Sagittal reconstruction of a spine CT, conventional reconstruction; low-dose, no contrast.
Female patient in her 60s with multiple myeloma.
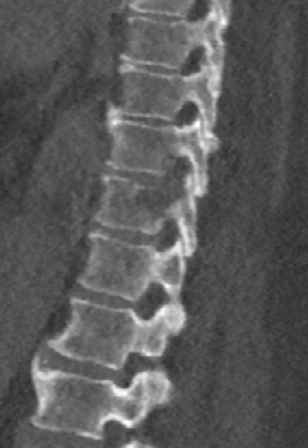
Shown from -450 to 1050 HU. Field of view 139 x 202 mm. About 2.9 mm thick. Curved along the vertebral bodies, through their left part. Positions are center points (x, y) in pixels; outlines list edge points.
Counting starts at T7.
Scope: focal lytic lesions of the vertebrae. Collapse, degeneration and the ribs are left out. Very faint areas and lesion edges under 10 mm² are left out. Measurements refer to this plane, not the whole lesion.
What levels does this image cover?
The image shows T7 to L2.
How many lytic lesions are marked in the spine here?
Four focal lytic lesions.
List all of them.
0.8 x 0.7 cm focal lytic lesion, at center (153, 140).
2.3 x 1.4 cm focal lytic lesion, at center (158, 195).
0.9 x 0.6 cm focal lytic lesion, at center (111, 278).
1.2 x 1.0 cm focal lytic lesion, at center (90, 396).